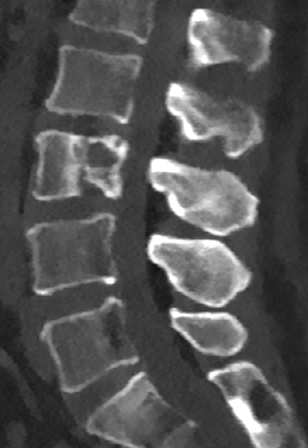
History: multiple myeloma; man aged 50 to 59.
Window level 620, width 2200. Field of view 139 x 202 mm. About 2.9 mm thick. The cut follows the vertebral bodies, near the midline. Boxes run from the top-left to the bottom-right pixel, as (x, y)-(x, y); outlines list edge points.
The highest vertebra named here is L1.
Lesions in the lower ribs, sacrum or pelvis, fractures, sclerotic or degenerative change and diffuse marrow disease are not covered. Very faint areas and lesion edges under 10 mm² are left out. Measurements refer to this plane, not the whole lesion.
Spine CT, sagittal reformat, 40 keV virtual monoenergetic image; low-dose, no contrast.
The image shows L1 to L5.
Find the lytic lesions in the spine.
7 x 4 mm focal lytic lesion, at (42, 180)-(51, 194). Focal lytic lesion, 15 x 11 mm, in 2 parts (size of the first), (87, 143)-(116, 166) and (78, 172)-(96, 191). 5 x 3 mm focal lytic lesion, at (101, 173)-(110, 183). 16 x 11 mm focal lytic lesion, at (87, 240)-(110, 274). Focal lytic lesion, 17 x 8 mm, at (104, 311)-(121, 349).
Total: five focal lytic lesions.